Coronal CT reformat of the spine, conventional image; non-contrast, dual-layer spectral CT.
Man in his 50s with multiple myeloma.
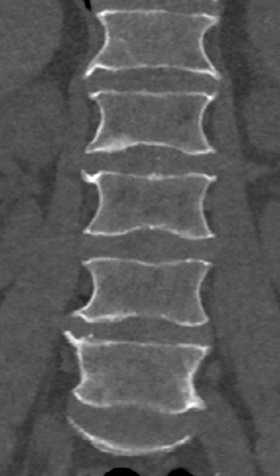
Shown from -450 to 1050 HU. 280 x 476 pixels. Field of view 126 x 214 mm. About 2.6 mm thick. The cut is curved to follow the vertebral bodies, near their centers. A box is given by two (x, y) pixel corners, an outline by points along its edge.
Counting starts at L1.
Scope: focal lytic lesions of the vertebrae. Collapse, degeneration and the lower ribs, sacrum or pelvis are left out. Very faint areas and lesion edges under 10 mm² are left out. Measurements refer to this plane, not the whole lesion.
Vertebrae in view: L1 to L5.
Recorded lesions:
- 7 x 5 mm lytic lesion, at (179, 110)-(192, 123).
- 13 x 6 mm lytic lesion, at (113, 188)-(139, 202); attenuation near 20 HU.